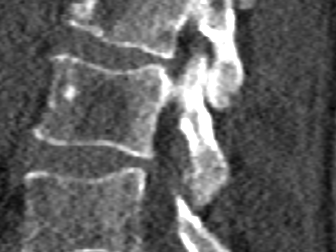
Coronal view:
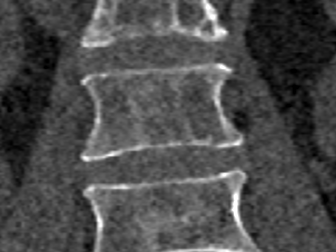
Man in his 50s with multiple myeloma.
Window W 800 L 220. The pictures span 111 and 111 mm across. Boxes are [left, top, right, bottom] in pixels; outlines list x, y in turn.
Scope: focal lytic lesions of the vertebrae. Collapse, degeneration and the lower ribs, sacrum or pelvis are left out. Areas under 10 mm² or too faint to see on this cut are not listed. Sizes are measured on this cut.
Two enlarged CT reformats of a vertebra, sagittal then coronal, standard (polyenergetic) image; unenhanced low-dose dual-energy scan.
Lumbar spine.
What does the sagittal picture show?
- Partly shown focal osteolytic lesion, at [89, 0, 127, 30].
- 0.4 x 0.3 cm focal osteolytic lesion, at [159, 31, 171, 41].
- 2.9 x 1.8 cm focal osteolytic lesion, outline [84, 64, 107, 80, 115, 80, 118, 75, 127, 76, 130, 97, 124, 139, 78, 139, 75, 136, 75, 97, 80, 84, 78, 66].
- 0.9 x 0.7 cm focal osteolytic lesion, at [31, 178, 54, 199].
- 0.9 x 0.6 cm focal osteolytic lesion, at [120, 218, 138, 243].
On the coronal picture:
- Partly shown focal osteolytic lesion, in 3 parts, [178, 0, 202, 24], [142, 0, 169, 26] and [117, 0, 135, 24].
- 1.2 x 0.8 cm focal osteolytic lesion, at [103, 91, 127, 122].
- 2.5 x 1.1 cm focal osteolytic lesion, at [187, 71, 222, 142].
- Partly shown focal osteolytic lesion, at [100, 202, 144, 251].
- 0.6 x 0.3 cm focal osteolytic lesion, at [170, 196, 180, 215].
- 1.9 x 0.9 cm focal osteolytic lesion, at [202, 185, 230, 242].
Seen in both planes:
The lesion at [74, 64, 130, 141] (sagittal) is the one at [187, 71, 222, 142] (coronal): 19 mm front to back, 12 mm side to side, 26 mm tall.
Sagittal [120, 218, 138, 243] matches coronal [170, 196, 180, 215]; AP 6 mm, transverse 3 mm, craniocaudal 8 mm.